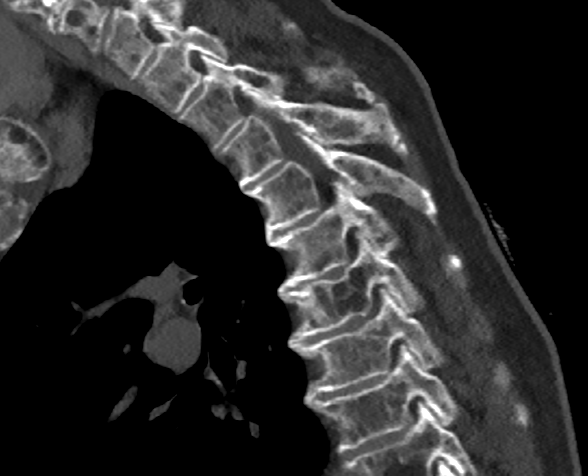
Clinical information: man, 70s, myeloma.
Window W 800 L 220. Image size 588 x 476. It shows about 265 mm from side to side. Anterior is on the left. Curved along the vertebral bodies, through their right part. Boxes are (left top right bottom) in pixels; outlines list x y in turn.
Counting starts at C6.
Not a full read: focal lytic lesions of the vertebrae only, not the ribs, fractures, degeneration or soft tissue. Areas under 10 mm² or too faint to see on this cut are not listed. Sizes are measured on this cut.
Spine CT, sagittal reformat, monoenergetic 80 keV image; unenhanced low-dose dual-energy scan.
The image shows C6 to T11.
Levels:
C6: (14 0 64 32)
C7: (56 0 106 51)
T1: (106 0 183 78)
T2: (140 24 228 112)
T3: (180 57 374 147)
T4: (223 89 406 184)
T5: (247 136 434 229)
T6: (266 184 460 291)
T7: (280 237 417 340)
T8: (290 292 508 392)
T9: (305 347 526 450)
T10: (346 404 476 475)
T11: (438 461 454 475)
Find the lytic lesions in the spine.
Focal osteolytic lesion, 9 x 8 mm, at (66 10 83 26). 5 x 4 mm focal osteolytic lesion, at (88 27 96 36). 11 x 9 mm focal osteolytic lesion, at (207 88 230 111). Focal osteolytic lesion, 5 x 5 mm, at (255 152 266 163). Focal osteolytic lesion, 6 x 3 mm, at (299 181 311 188). 7 x 3 mm focal osteolytic lesion, at (316 257 328 269). 5 x 3 mm focal osteolytic lesion, seen as 2 separate areas, of which the first was measured, (329 219 339 226) and (329 231 336 238). 26 x 18 mm focal osteolytic lesion, outline (356 268 362 268 363 272 367 274 363 289 365 298 363 308 361 310 348 309 344 314 337 311 332 313 326 311 318 300 319 293 316 288 323 288 327 297 332 299 334 286 340 282 347 282 351 277 351 271). 6 x 3 mm focal osteolytic lesion, at (373 343 386 350). 7 x 5 mm focal osteolytic lesion, at (388 397 402 407). 6 x 4 mm focal osteolytic lesion, at (393 384 404 392). Focal osteolytic lesion, partly visible, at (366 450 426 475). 11 x 6 mm focal osteolytic lesion, at (412 433 432 450).
Total: 13 focal osteolytic lesions.